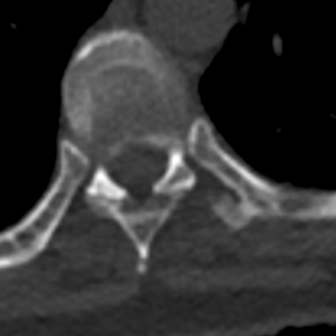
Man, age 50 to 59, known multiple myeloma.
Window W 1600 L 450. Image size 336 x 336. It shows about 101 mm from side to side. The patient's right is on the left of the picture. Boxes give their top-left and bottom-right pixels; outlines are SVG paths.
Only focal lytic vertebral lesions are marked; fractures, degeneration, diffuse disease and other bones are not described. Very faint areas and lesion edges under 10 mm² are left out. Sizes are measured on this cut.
Transverse CT image centered on the spine, conventional reconstruction; non-contrast, dual-layer spectral CT.
The slice lies in the thoracic spine.
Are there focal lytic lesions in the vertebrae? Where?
No lytic lesion is recorded on this cut.